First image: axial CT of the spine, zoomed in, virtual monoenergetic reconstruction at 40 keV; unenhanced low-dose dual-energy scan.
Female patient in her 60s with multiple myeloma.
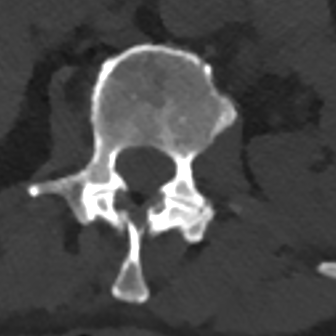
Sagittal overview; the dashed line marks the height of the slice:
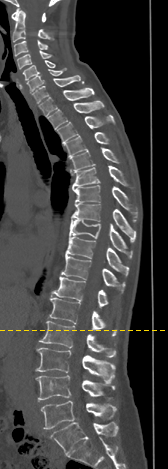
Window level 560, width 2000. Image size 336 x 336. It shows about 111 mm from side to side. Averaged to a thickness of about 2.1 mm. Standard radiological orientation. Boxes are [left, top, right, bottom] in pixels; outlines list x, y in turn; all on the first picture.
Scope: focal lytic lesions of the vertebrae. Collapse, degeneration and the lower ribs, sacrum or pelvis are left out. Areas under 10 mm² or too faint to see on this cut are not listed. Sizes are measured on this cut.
The slice cuts parts of L1 and L2.
The vertebra's cross-section is at [29, 43, 236, 240].
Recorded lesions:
No lytic lesion is recorded on this cut.